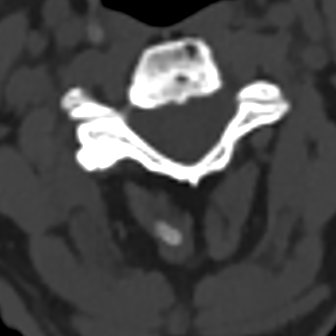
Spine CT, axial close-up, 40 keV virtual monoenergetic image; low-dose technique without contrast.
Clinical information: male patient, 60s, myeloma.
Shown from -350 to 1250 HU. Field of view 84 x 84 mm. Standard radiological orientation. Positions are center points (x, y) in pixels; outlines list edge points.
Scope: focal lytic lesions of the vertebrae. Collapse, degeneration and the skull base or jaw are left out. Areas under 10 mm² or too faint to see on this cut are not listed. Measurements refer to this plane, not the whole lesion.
Cervical spine.
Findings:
No focal lytic lesion is marked on this image.